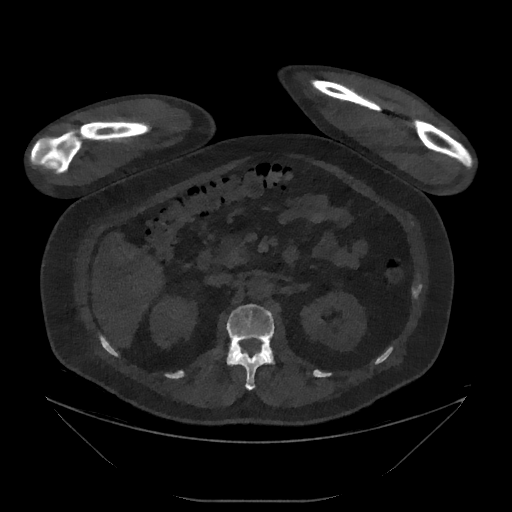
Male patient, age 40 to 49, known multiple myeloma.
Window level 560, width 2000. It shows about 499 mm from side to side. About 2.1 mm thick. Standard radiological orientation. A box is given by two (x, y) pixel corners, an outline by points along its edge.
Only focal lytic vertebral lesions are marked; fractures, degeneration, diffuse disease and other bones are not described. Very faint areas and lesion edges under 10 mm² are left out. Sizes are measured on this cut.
Transverse CT image of the body, monoenergetic 40 keV image; low-dose, no contrast.
The slice lies in the lumbar spine.
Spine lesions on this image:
No lytic lesion is recorded on this cut.